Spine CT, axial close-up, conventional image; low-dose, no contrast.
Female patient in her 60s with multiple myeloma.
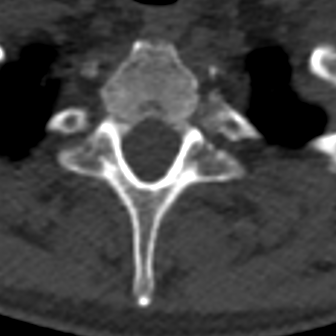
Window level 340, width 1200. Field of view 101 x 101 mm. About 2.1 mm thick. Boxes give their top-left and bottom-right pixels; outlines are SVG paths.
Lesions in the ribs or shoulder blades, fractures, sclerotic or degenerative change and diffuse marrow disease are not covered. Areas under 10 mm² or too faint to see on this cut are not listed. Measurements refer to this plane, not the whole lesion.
Region: thoracic spine.
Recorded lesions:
No lytic lesion was outlined on this cut.